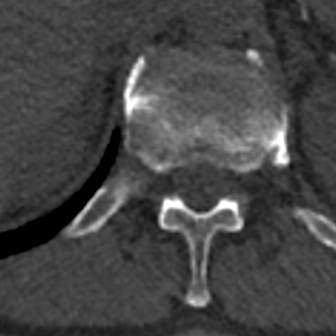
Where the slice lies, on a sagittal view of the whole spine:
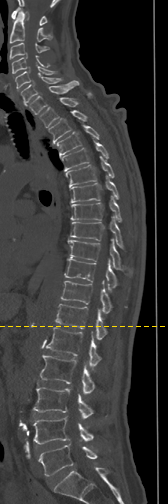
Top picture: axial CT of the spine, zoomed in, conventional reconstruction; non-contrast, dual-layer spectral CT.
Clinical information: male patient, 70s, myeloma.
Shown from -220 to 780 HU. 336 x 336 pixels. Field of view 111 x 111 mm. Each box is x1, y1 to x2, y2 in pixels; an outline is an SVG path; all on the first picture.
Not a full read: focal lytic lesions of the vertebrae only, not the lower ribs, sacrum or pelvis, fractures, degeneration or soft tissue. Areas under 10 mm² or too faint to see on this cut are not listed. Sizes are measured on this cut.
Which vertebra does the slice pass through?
This is T12.
The vertebra's cross-section is at x1=124 y1=58 x2=289 y2=305.
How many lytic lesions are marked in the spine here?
No lytic lesion is recorded on this cut.